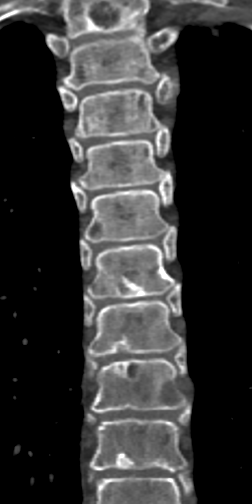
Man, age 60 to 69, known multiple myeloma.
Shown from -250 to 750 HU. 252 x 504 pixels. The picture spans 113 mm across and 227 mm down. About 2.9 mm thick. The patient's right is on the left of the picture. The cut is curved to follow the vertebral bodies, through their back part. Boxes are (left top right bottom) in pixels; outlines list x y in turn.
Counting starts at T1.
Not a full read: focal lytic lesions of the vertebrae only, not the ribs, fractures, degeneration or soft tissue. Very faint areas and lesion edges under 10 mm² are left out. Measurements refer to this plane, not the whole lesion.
Coronal CT reformat of the spine, conventional image; unenhanced low-dose dual-energy scan.
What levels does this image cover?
Vertebrae in view: T1 to T10.
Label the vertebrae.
T1: (64 0 150 37); T2: (66 33 158 89); T3: (75 90 158 137); T4: (81 140 161 189); T5: (86 190 167 242); T6: (88 244 174 298); T7: (88 300 178 354); T8: (92 359 184 411); T9: (90 419 185 470); T10: (97 478 180 503)
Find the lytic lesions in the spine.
1.1 x 0.9 cm osteolytic lesion, at (90 2 112 26).
0.7 x 0.4 cm osteolytic lesion, at (76 65 84 80).
0.7 x 0.4 cm osteolytic lesion, at (90 223 100 235).
0.6 x 0.3 cm osteolytic lesion, at (129 365 136 375).
1.0 x 0.8 cm osteolytic lesion, at (161 382 178 404).
0.4 x 0.3 cm osteolytic lesion, at (138 426 145 433).